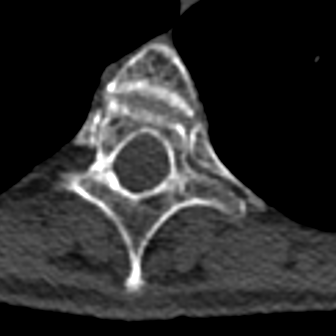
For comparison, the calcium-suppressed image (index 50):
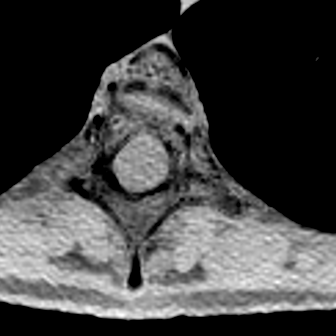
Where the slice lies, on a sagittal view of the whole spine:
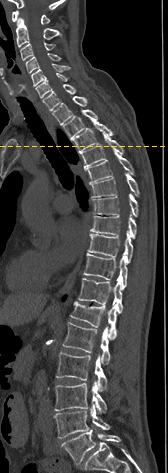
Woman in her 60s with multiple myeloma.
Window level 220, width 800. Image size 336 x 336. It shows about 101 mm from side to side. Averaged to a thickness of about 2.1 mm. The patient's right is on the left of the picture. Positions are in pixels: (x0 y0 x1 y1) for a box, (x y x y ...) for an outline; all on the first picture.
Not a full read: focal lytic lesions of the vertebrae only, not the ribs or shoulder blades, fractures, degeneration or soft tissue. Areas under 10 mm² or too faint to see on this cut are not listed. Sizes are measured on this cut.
First image: axial CT of the spine, zoomed in, conventional reconstruction; non-contrast, dual-layer spectral CT.
Levels in the slice: T3 and T4.
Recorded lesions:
5 x 3 mm focal lytic lesion, at (152 55 167 65).
Total: one focal lytic lesion.